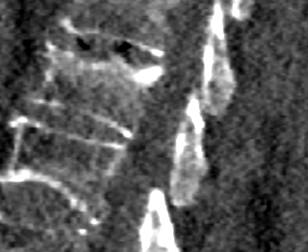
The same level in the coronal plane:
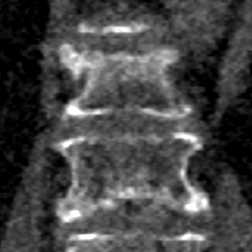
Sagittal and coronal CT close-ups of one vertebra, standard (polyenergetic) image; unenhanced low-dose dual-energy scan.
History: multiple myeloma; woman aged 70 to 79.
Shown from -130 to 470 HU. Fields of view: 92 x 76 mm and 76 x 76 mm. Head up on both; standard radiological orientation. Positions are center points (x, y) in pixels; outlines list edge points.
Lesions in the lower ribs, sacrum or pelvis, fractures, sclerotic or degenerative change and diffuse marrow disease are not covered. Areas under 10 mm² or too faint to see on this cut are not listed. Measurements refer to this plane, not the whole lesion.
Region: thoracic and lumbar spine.
The pictures are centered on L1. Also in view: T11, T12, L2 and L3.
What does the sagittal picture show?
Lytic lesion, 9 x 6 mm, at center (60, 87).
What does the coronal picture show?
12 x 8 mm lytic lesion, at center (151, 95); mean about 10 HU.
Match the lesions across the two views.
Sagittal center (60, 87) matches coronal center (151, 95); AP 9 mm, transverse 10 mm, craniocaudal 8 mm.